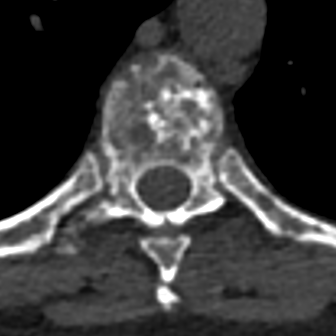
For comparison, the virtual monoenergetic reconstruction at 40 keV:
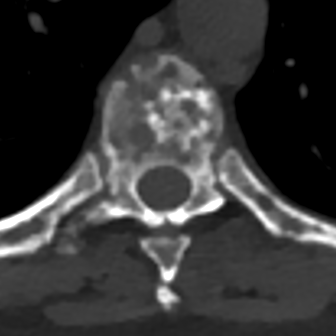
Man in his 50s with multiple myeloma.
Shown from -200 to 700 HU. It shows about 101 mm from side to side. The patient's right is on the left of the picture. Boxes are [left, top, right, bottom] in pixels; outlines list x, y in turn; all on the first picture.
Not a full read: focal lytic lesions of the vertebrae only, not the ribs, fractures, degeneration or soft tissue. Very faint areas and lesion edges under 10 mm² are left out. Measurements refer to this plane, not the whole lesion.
First image: axial CT of the spine, zoomed in, conventional image; low-dose, no contrast.
The slice lies in the thoracic spine.
Vertebra: [63, 55, 222, 249].
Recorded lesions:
Focal lytic lesion, 10 mm, seen as 4 separate areas, of which the first was measured, [128, 120, 153, 152], [125, 78, 157, 100], [159, 141, 189, 162] and [184, 101, 202, 121]; mean about 50 HU. 6 mm focal lytic lesion, at [161, 62, 176, 79].
In all, two focal lytic lesions on this image. The largest measures 10 mm.